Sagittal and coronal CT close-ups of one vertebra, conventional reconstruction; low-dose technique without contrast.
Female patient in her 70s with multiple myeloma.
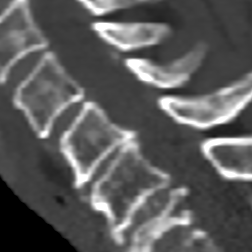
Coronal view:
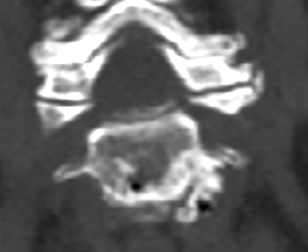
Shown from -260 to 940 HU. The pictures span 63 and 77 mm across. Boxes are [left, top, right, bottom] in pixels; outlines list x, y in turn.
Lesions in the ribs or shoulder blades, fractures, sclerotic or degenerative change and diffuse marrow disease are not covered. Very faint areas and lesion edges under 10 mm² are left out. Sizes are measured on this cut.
Region: cervical and thoracic spine.
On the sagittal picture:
0.9 x 0.7 cm focal osteolytic lesion, outline [80, 132, 96, 147, 100, 139, 107, 139, 106, 145, 100, 147, 89, 161, 80, 159, 81, 152, 72, 142, 73, 136]. Focal osteolytic lesion, 1.4 x 0.6 cm, outline [135, 167, 142, 168, 157, 180, 149, 182, 136, 195, 127, 198, 124, 201, 125, 211, 117, 216, 111, 207, 111, 193, 132, 179].
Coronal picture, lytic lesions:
Focal osteolytic lesion, 1.3 x 0.7 cm, outline [156, 148, 165, 152, 168, 160, 165, 171, 157, 181, 149, 180, 138, 189, 132, 189, 128, 177, 142, 167, 140, 160].
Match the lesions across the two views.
The lesion at [72, 132, 107, 161] (sagittal) is the one at [128, 148, 168, 189] (coronal).